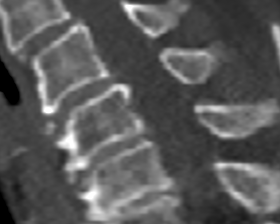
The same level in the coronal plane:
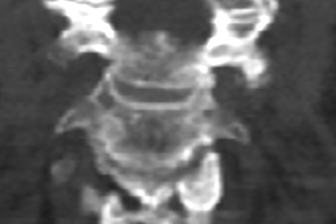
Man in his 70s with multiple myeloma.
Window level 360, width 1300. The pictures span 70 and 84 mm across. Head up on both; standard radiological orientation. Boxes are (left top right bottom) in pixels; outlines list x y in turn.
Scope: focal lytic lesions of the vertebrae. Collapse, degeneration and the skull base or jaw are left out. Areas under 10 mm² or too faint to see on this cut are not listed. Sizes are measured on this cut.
Spine CT, one level in sagittal and coronal reformats, conventional reconstruction; low-dose, no contrast.
Cervical spine.
The pictures are centered on C5. Neighbors in view: C3, C4, C6 and C7.
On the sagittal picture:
- 9 x 5 mm focal lytic lesion, in 2 parts (size of the first), (80 114 100 148) and (101 94 119 112).
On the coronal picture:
4 x 3 mm focal lytic lesion, at (98 91 113 107).
13 x 8 mm focal lytic lesion, outline (124 117 143 138 147 138 148 134 138 123 156 120 159 127 152 134 158 138 165 136 167 144 158 152 138 149 126 141 127 130 122 122).